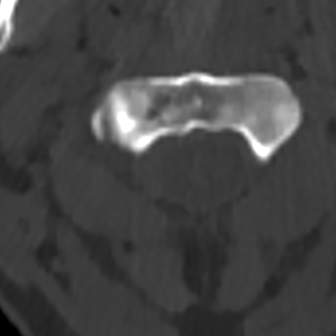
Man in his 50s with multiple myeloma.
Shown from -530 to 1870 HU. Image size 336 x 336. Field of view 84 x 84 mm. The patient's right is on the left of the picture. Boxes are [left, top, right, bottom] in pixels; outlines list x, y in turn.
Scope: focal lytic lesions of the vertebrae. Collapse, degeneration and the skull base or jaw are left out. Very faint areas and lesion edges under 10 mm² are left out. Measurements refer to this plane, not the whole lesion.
Spine CT, axial close-up, monoenergetic 40 keV image; non-contrast, dual-layer spectral CT.
This is C2.
C2 lies at [108, 73, 302, 158].
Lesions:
| Label | Size on this cut | Position |
|---|---|---|
| lytic lesion | 7 mm | seen as 2 separate areas, of which the first was measured, [186, 85, 212, 102] and [147, 94, 169, 119] |